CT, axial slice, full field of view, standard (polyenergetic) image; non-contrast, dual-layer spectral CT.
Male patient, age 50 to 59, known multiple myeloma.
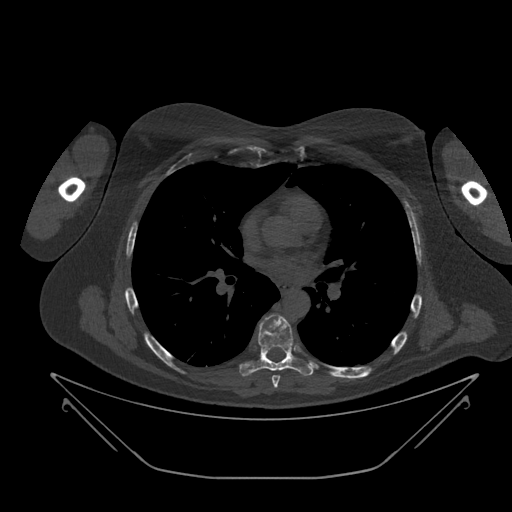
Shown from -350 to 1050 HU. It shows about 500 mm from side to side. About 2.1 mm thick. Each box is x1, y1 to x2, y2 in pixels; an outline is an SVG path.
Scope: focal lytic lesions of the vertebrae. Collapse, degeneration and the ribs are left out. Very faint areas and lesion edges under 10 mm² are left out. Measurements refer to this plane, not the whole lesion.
The slice lies in the thoracic spine.
The slice cuts parts of T7 and T8.
The vertebra's cross-section is at x1=240 y1=315 x2=312 y2=375.
Lesions:
20 mm lytic lesion, in 3 parts (size of the first), x1=262 y1=316 x2=277 y2=330, x1=261 y1=335 x2=270 y2=343 and x1=271 y1=325 x2=281 y2=332.
11 mm lytic lesion, in 2 parts (size of the first), x1=285 y1=327 x2=289 y2=337 and x1=279 y1=335 x2=283 y2=339.